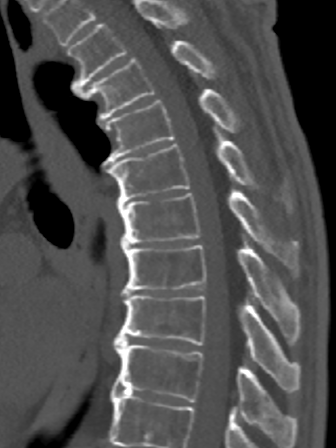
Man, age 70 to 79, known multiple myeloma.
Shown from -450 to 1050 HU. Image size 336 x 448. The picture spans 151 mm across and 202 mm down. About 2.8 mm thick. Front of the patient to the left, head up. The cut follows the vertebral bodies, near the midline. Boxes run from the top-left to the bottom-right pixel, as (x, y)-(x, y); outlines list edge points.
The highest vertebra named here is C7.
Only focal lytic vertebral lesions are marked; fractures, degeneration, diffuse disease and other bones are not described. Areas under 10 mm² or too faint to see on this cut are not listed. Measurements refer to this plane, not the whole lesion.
Sagittal CT reformat of the spine, conventional reconstruction; non-contrast, dual-layer spectral CT.
Levels shown: C7 to T10.
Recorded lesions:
16 x 6 mm lytic lesion, outline (128, 401) (134, 402) (134, 413) (132, 415) (132, 422) (134, 425) (131, 429) (132, 433) (122, 434) (121, 423) (125, 420) (123, 416).